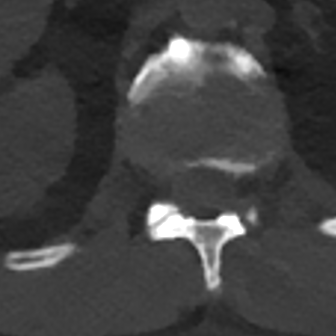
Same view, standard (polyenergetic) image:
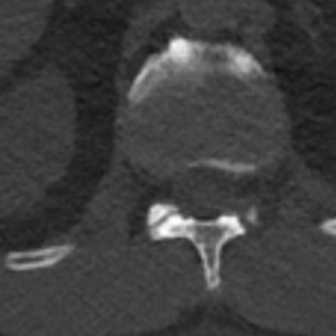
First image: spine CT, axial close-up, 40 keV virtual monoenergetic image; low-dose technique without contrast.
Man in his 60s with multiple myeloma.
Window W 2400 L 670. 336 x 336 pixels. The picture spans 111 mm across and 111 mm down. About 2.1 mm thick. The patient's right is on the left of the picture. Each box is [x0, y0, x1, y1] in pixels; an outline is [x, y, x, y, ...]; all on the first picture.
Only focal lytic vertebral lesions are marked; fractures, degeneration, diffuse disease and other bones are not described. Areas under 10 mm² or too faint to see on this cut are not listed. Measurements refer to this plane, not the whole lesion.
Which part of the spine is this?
Region: thoracic and lumbar spine.
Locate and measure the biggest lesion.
No focal lytic lesion is marked on this image.